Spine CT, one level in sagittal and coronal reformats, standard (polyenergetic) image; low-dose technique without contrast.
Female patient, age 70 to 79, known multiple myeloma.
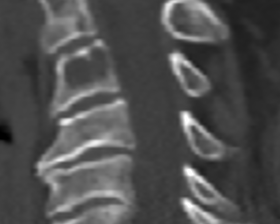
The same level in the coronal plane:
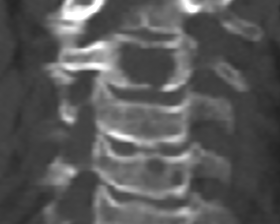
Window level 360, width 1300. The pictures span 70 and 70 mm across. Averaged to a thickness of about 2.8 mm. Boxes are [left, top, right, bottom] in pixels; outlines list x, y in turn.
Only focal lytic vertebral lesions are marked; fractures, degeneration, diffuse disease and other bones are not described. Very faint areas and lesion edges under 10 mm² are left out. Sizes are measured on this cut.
Cervical spine.
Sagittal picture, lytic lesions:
- 11 mm focal osteolytic lesion, at [68, 51, 107, 86].
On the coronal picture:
14 mm focal osteolytic lesion, at [122, 45, 174, 88].
5 mm focal osteolytic lesion, at [148, 156, 164, 175].
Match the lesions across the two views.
Sagittal [68, 51, 107, 86] matches coronal [122, 45, 174, 88]; AP 10 mm, transverse 13 mm, craniocaudal 11 mm.